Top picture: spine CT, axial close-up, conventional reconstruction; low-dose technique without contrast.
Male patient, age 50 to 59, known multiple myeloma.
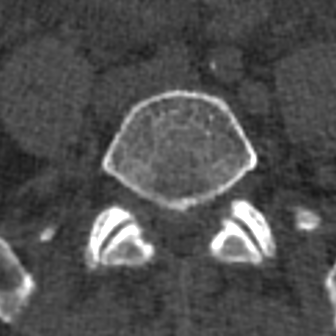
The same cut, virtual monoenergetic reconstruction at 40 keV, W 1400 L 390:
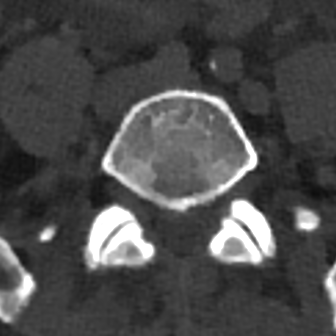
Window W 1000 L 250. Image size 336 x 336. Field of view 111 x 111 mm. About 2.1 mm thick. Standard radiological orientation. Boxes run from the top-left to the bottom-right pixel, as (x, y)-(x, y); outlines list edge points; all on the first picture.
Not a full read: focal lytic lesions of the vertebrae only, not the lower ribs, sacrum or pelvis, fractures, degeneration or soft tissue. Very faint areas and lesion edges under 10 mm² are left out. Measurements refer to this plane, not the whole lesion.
Region: lumbar spine.
The slice passes through L5.
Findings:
[{"label": "osteolytic lesion", "size": "19 x 8 mm", "location": "(152, 171)-(208, 194)"}]